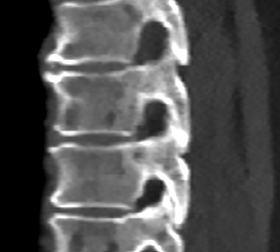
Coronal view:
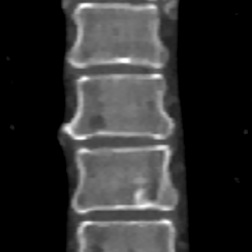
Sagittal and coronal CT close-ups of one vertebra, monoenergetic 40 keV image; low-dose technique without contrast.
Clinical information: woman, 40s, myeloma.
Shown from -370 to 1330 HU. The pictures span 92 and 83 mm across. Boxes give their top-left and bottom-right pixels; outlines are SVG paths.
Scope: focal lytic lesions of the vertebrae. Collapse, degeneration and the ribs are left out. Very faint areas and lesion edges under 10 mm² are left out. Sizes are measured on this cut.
Region: thoracic spine.
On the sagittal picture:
[{"label": "focal lytic lesion", "size": "0.5 x 0.3 cm", "location": "x1=125 y1=6 x2=136 y2=19"},
{"label": "focal lytic lesion", "size": "0.6 x 0.4 cm", "location": "x1=66 y1=109 x2=77 y2=124"},
{"label": "focal lytic lesion", "size": "0.5 x 0.4 cm", "location": "x1=104 y1=113 x2=115 y2=128"},
{"label": "focal lytic lesion", "size": "0.6 x 0.3 cm", "location": "x1=81 y1=179 x2=97 y2=188"},
{"label": "focal lytic lesion", "size": "partly shown", "location": "x1=69 y1=232 x2=84 y2=251"},
{"label": "focal lytic lesion", "size": "partly shown", "location": "x1=106 y1=238 x2=118 y2=251"}]
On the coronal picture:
[{"label": "focal lytic lesion", "size": "0.6 x 0.5 cm", "location": "x1=89 y1=114 x2=106 y2=131"},
{"label": "focal lytic lesion", "size": "1.4 x 0.6 cm", "location": "x1=143 y1=158 x2=162 y2=199"},
{"label": "focal lytic lesion", "size": "partly shown", "location": "x1=92 y1=240 x2=103 y2=251"}]
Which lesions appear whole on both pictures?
The lesion at x1=104 y1=113 x2=115 y2=128 (sagittal) is the one at x1=89 y1=114 x2=106 y2=131 (coronal): 4 mm front to back, 6 mm side to side, 6 mm tall.